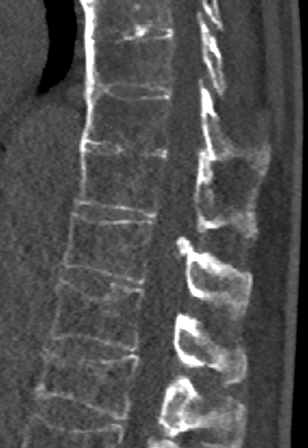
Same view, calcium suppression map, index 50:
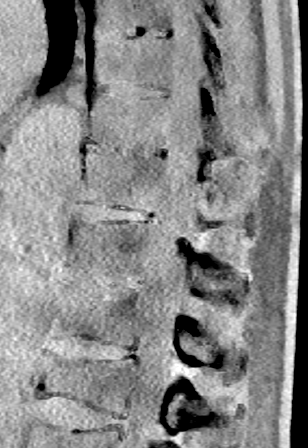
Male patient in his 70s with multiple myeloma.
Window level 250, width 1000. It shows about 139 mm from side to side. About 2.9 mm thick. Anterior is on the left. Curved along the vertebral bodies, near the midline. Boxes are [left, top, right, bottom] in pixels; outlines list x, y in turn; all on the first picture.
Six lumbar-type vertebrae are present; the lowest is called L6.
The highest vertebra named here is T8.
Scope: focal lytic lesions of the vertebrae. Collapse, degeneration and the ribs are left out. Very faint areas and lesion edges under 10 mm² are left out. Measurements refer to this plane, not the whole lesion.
Top picture: spine CT, sagittal reformat, standard (polyenergetic) image; low-dose technique without contrast.
Vertebrae in view: T8 to L3.
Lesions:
| Label | Size on this cut | Position |
|---|---|---|
| focal lytic lesion | partly visible | outline [107, 0, 115, 0, 114, 7, 121, 12, 122, 18, 115, 19, 115, 22, 112, 25, 105, 24, 102, 19, 105, 16, 103, 5] |
| focal lytic lesion | 24 x 18 mm | seen as 2 separate areas, of which the first was measured, outline [101, 97, 123, 101, 128, 105, 128, 110, 132, 113, 138, 109, 144, 109, 147, 112, 145, 115, 132, 114, 124, 117, 130, 128, 136, 128, 139, 131, 133, 139, 119, 129, 102, 135, 98, 133, 97, 123, 101, 117, 95, 115, 95, 109] and outline [101, 42, 113, 42, 120, 45, 128, 42, 133, 47, 134, 54, 128, 65, 129, 73, 127, 75, 119, 76, 110, 82, 104, 81, 97, 71, 97, 55, 99, 53, 97, 44] |
| focal lytic lesion | 11 x 7 mm | [112, 157, 134, 177] |
| focal lytic lesion | 13 x 11 mm | outline [143, 188, 151, 188, 154, 197, 152, 200, 152, 208, 148, 211, 145, 211, 140, 207, 131, 207, 133, 205, 129, 194] |
| focal lytic lesion | 13 x 9 mm | [75, 233, 100, 254] |
| focal lytic lesion | 5 x 3 mm | [62, 305, 71, 312] |